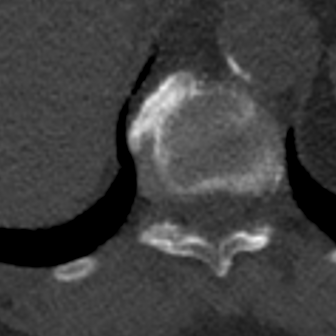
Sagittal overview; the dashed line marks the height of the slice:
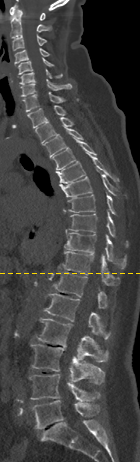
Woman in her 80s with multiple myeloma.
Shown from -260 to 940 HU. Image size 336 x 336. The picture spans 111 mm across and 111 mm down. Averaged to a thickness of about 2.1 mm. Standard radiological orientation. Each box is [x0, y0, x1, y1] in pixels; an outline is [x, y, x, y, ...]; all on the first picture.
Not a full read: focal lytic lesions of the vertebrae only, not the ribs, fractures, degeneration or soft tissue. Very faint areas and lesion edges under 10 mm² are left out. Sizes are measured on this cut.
First image: axial CT slice, enlarged on the vertebra, virtual monoenergetic reconstruction at 80 keV; unenhanced low-dose dual-energy scan.
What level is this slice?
Levels in the slice: T11 and T12.
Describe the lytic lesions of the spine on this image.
No focal lytic lesion is marked on this image.